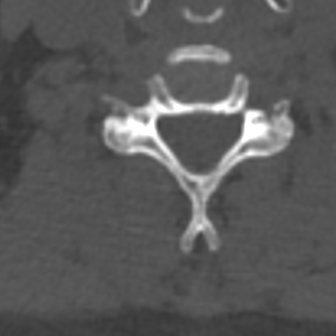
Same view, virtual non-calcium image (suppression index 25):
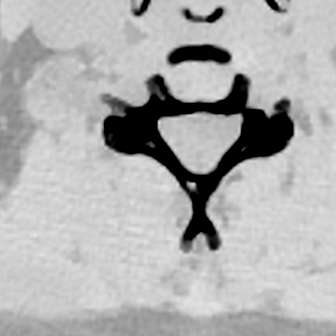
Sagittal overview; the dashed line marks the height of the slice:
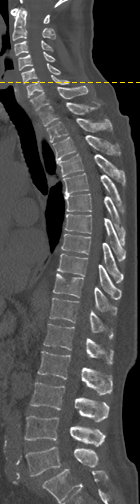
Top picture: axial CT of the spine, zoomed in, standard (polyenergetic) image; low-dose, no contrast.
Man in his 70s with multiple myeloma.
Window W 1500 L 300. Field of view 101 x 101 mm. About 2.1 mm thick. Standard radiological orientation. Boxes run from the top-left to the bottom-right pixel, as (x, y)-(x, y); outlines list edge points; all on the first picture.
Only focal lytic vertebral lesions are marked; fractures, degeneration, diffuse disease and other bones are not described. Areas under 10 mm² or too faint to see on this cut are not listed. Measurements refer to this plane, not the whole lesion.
Levels in the slice: C5 and C6.
The vertebra's cross-section is at (102, 74)-(293, 252).
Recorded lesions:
No focal lytic lesion is marked on this image.